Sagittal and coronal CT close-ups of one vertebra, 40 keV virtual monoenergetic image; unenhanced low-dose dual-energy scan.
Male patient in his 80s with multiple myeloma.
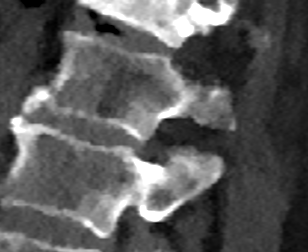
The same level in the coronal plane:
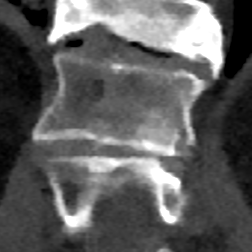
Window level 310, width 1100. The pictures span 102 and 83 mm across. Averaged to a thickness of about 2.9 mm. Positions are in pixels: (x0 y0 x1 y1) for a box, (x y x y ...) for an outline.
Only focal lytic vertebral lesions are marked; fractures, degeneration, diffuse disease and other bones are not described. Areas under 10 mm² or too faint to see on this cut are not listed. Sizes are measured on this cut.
The pictures show the thoracic and lumbar spine.
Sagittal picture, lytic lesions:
Osteolytic lesion, 2.1 x 1.0 cm, outline (123 66 133 73 140 70 148 75 148 78 140 83 131 82 127 88 120 89 110 103 113 110 107 117 102 117 96 107 105 96 105 85 111 78 111 74).
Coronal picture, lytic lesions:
1.2 x 0.9 cm osteolytic lesion, at (71 78 103 105). 1.0 x 0.6 cm osteolytic lesion, at (60 180 79 209).
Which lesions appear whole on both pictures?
Sagittal (96 66 148 117) matches coronal (71 78 103 105); AP 17 mm, transverse 11 mm, craniocaudal 17 mm.